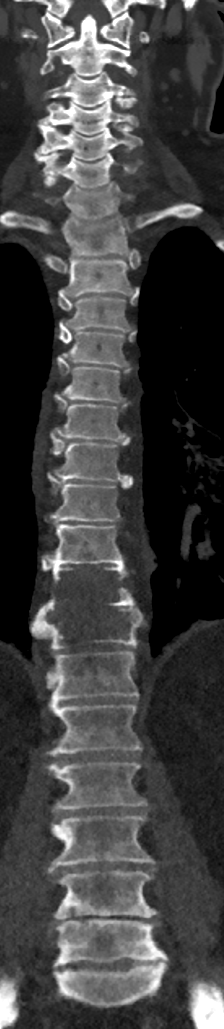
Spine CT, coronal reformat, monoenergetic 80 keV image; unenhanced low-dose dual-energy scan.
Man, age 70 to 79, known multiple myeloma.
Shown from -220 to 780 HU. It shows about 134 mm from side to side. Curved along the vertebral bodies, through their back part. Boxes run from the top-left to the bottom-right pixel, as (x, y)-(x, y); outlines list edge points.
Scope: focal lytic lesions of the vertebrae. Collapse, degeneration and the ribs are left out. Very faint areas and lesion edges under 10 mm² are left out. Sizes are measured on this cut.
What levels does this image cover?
The image shows C1 to L5.
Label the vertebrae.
C1: (22, 12)-(148, 47)
C2: (40, 15)-(137, 76)
C3: (43, 72)-(133, 106)
C4: (38, 98)-(138, 134)
C5: (35, 125)-(143, 160)
C6: (35, 153)-(141, 188)
C7: (34, 176)-(133, 218)
T1: (63, 216)-(128, 256)
T2: (66, 258)-(132, 295)
T3: (68, 297)-(130, 331)
T4: (66, 332)-(127, 366)
T5: (63, 366)-(122, 402)
T6: (58, 404)-(123, 440)
T7: (56, 444)-(123, 480)
T8: (52, 484)-(119, 521)
T9: (50, 524)-(122, 566)
T10: (46, 567)-(133, 604)
T11: (35, 568)-(142, 649)
T12: (51, 652)-(138, 702)
L1: (50, 703)-(141, 755)
L2: (49, 762)-(145, 808)
L3: (49, 816)-(153, 870)
L4: (55, 871)-(156, 918)
L5: (55, 919)-(166, 965)
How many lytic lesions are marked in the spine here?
Two osteolytic lesions.
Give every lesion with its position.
- 52 mm osteolytic lesion, outline (94, 568) (117, 572) (119, 599) (106, 604) (130, 613) (114, 627) (114, 635) (70, 643) (67, 640) (71, 637) (61, 632) (63, 622) (51, 623) (45, 616) (55, 609) (60, 572).
- 5 mm osteolytic lesion, at (84, 656)-(91, 663).